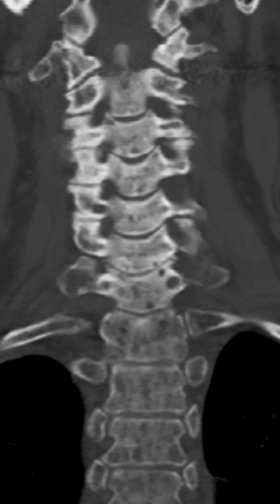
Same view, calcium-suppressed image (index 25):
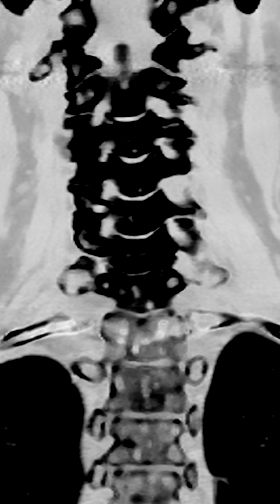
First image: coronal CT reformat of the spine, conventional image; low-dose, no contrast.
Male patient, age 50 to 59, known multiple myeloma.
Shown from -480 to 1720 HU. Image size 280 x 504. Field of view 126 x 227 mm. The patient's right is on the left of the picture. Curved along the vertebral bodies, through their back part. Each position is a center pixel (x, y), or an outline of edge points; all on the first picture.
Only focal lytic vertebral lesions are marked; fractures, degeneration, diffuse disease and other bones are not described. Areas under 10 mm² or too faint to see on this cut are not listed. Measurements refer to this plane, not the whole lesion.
Vertebrae in view: C1 to T4.
Spine lesions on this image:
Osteolytic lesion, 5 mm, at center (172, 282). 9 mm osteolytic lesion, at center (162, 329). 5 mm osteolytic lesion, at center (119, 382). 7 mm osteolytic lesion, at center (174, 452).
Total: four osteolytic lesions. The largest measures 9 mm.